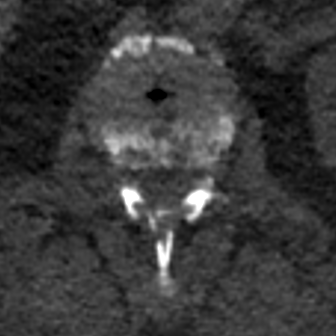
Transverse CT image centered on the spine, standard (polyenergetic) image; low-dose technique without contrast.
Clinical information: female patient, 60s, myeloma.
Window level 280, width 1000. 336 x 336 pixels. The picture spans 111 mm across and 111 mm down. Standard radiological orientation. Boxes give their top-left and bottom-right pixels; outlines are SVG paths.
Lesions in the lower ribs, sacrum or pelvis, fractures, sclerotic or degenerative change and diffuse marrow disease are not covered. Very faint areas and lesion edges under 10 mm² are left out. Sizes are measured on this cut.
Region: lumbar spine.
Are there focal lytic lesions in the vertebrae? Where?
- 11 x 6 mm osteolytic lesion, at x1=170 y1=137 x2=192 y2=168.